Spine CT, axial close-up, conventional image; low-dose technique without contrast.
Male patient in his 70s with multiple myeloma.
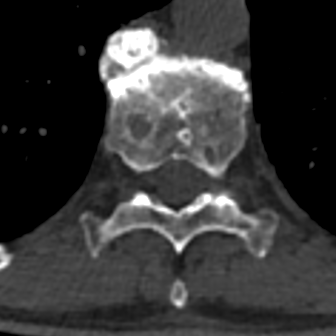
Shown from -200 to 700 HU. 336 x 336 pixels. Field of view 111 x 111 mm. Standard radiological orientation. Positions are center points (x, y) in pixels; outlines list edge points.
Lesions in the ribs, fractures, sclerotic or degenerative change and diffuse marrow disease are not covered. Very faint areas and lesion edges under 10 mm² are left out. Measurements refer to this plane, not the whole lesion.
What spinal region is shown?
Thoracic spine.
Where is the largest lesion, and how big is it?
8 by 6 mm focal lytic lesion, at center (139, 126).
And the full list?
8 by 6 mm focal lytic lesion, at center (139, 126).
6 by 3 mm focal lytic lesion, at center (210, 156).